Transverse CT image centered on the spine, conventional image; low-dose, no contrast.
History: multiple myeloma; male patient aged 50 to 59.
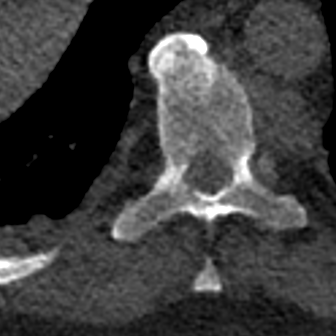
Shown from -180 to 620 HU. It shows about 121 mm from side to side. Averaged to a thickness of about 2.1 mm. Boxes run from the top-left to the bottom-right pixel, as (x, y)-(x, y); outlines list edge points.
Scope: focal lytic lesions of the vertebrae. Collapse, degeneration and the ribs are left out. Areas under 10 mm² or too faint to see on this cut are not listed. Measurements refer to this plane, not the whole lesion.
The slice lies in the thoracic spine.
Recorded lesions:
No lytic lesion was outlined on this cut.